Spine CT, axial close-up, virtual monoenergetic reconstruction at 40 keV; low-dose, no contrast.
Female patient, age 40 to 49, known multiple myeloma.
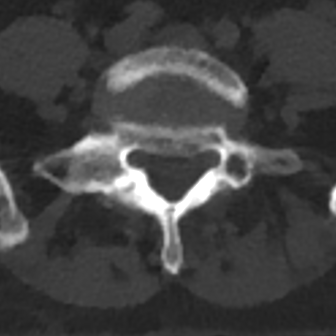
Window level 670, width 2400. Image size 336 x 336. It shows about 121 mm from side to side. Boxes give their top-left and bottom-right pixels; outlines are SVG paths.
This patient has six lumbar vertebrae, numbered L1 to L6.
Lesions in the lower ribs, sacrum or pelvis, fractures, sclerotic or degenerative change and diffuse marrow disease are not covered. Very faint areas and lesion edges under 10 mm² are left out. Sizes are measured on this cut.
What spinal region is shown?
Lumbar spine.
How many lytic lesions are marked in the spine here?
One osteolytic lesion.
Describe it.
Osteolytic lesion, 7 mm, at x1=47 y1=164 x2=65 y2=178.